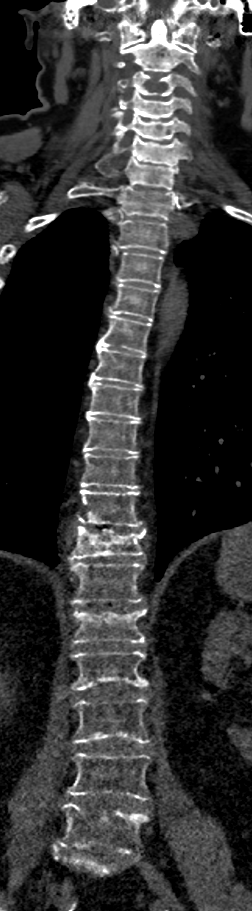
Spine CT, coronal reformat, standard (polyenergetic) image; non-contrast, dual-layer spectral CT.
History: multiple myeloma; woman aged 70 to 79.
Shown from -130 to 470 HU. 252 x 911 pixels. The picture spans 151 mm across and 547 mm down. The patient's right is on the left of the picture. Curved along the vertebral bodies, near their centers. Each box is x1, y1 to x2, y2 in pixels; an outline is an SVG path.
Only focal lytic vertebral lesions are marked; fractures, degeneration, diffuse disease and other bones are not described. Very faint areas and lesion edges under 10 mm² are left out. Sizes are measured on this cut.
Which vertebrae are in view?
Levels shown: C1 to L5.
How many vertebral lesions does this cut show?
Six focal lytic lesions.
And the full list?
Focal lytic lesion, 5 x 4 mm, at x1=156 y1=49 x2=163 y2=55.
Focal lytic lesion, 16 x 9 mm, at x1=142 y1=79 x2=168 y2=93.
Focal lytic lesion, 14 x 8 mm, at x1=105 y1=333 x2=127 y2=346.
Focal lytic lesion, 10 x 6 mm, at x1=78 y1=505 x2=87 y2=521.
Focal lytic lesion, 5 x 3 mm, at x1=126 y1=546 x2=134 y2=550.
Focal lytic lesion, 6 x 5 mm, at x1=83 y1=773 x2=90 y2=780.